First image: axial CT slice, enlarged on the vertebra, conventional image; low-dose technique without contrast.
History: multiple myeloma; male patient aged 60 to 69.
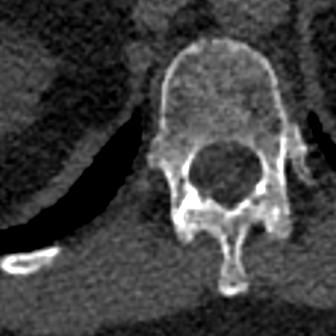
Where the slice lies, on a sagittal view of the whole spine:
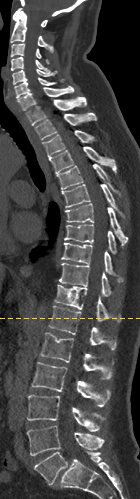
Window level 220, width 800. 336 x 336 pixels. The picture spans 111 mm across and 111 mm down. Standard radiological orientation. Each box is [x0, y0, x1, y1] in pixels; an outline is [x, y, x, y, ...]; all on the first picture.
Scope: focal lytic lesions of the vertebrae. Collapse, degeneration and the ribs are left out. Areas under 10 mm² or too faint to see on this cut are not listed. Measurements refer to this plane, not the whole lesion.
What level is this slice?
Levels in the slice: T11 and T12.
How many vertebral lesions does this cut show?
One lytic lesion.
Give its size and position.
Lytic lesion, 8 x 6 mm, at [177, 58, 199, 77].